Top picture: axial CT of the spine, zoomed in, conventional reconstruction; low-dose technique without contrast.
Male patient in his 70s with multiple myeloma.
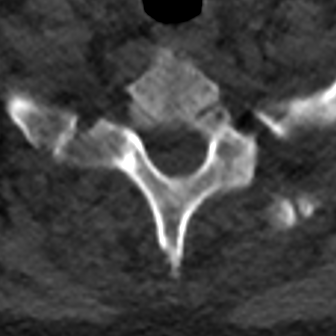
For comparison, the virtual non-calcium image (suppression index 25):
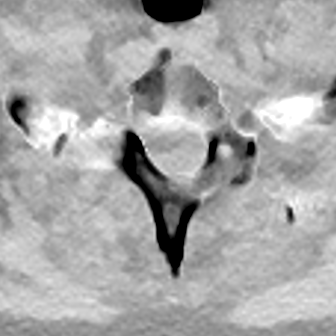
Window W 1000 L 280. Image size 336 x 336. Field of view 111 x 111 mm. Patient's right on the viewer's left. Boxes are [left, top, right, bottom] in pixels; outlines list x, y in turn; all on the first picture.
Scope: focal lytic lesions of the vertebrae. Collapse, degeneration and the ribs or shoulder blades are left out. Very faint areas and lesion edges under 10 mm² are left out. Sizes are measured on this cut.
The slice lies in the cervical and thoracic spine.
Levels in the slice: C7, T1 and T2.
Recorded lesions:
No lytic lesion was outlined on this cut.